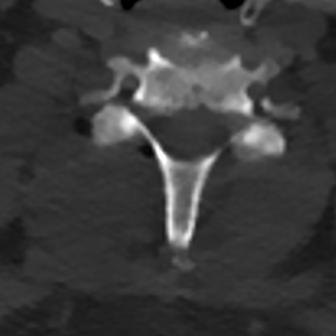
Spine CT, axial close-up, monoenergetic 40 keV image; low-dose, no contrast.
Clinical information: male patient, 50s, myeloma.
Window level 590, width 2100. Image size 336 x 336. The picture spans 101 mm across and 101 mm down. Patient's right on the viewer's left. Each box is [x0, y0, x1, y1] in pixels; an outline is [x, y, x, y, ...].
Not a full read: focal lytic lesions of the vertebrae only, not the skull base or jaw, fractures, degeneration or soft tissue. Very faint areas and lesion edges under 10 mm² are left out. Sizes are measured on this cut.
Cervical spine.
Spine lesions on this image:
No lytic lesion was outlined on this cut.